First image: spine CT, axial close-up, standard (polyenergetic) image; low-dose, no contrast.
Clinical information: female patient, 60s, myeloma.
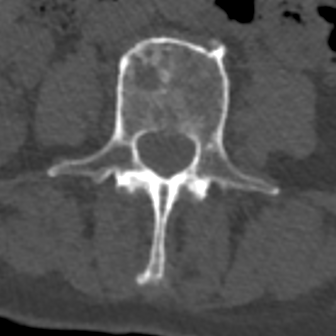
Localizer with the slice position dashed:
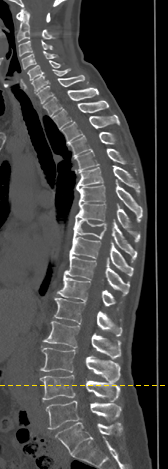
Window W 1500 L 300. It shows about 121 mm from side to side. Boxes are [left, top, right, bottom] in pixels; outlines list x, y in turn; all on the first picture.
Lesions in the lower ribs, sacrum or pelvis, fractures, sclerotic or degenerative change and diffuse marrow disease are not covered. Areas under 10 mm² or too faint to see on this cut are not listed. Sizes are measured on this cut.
This is L4.
Findings:
- 7 x 6 mm osteolytic lesion, at [113, 148, 129, 164].
- 13 x 8 mm osteolytic lesion, at [135, 58, 158, 88].